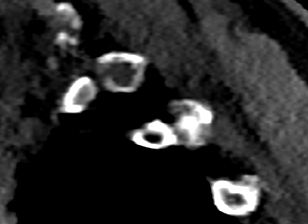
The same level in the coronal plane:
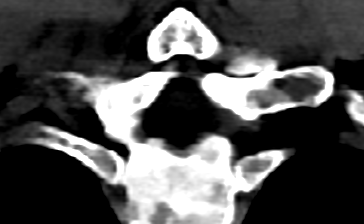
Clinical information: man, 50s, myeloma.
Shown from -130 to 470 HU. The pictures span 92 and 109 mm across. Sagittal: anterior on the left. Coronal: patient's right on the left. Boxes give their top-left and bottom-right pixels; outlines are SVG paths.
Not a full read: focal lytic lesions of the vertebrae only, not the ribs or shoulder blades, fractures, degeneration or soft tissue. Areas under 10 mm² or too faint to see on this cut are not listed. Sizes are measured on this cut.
Two enlarged CT reformats of a vertebra, sagittal then coronal, virtual monoenergetic reconstruction at 40 keV; low-dose, no contrast.
Cervical and thoracic spine.
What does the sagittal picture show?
[{"label": "focal lytic lesion", "size": "10 x 7 mm", "location": "x1=103 y1=63 x2=135 y2=86"}]
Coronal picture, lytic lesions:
[{"label": "focal lytic lesion", "size": "15 x 8 mm", "location": "x1=274 y1=76 x2=322 y2=101"},
{"label": "focal lytic lesion", "size": "partly visible", "location": "x1=151 y1=203 x2=173 y2=223"}]
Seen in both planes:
Sagittal x1=103 y1=63 x2=135 y2=86 matches coronal x1=274 y1=76 x2=322 y2=101.